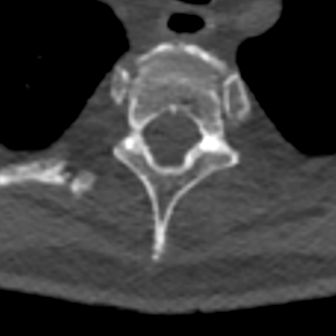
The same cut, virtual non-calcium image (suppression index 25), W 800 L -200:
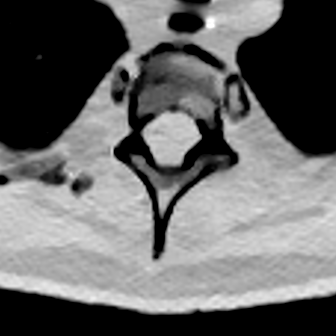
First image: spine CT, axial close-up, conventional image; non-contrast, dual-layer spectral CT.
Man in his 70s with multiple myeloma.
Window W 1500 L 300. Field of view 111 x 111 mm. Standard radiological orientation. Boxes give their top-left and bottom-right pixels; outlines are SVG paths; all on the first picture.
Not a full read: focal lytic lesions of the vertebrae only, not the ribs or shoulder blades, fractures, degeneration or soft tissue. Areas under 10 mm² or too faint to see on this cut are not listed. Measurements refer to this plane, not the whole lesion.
Region: thoracic spine.
Levels in the slice: T1, T2 and T3.
The vertebra's cross-section is at x1=114 y1=63 x2=240 y2=257.
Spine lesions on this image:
| Finding | Size | Location |
|---|---|---|
| focal osteolytic lesion | 8 by 5 mm | x1=179 y1=99 x2=199 y2=115 |